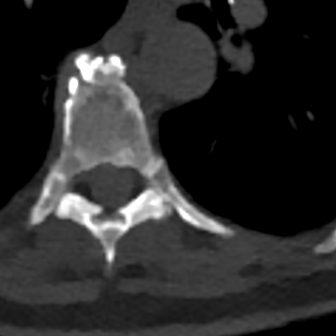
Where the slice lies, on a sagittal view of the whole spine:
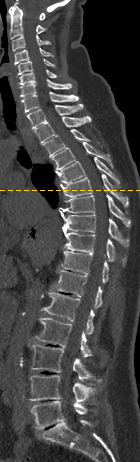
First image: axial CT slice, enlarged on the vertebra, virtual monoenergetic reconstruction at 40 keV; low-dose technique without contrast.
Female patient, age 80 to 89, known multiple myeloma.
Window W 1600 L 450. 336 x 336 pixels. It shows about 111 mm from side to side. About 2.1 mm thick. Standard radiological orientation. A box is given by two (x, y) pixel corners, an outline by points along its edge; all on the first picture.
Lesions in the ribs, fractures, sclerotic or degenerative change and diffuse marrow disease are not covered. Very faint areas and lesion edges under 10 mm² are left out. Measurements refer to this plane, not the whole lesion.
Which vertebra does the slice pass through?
Levels in the slice: T7 and T8.
Vertebra: (58, 55)-(166, 256).
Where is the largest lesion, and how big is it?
No lytic lesion is recorded on this cut.